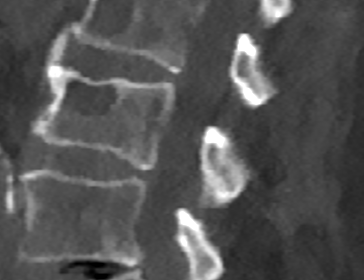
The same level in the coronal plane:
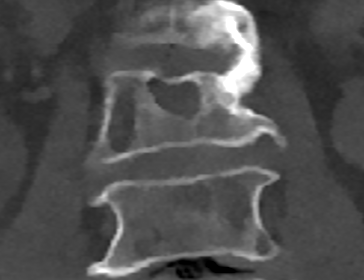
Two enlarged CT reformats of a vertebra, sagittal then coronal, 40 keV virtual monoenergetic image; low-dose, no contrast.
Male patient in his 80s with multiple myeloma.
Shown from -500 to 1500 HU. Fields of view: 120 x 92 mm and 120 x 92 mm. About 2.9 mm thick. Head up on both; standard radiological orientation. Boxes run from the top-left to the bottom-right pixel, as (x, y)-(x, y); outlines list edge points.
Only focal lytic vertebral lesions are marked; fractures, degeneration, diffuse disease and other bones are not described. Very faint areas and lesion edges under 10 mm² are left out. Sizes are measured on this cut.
Region: lumbar spine.
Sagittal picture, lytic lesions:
Osteolytic lesion, partly visible, outline (98, 0) (132, 0) (130, 22) (123, 32) (105, 36) (103, 33) (87, 28) (87, 23) (92, 17).
Osteolytic lesion, 1.8 x 1.1 cm, outline (72, 81) (82, 81) (93, 86) (111, 85) (115, 89) (115, 102) (103, 114) (81, 114) (79, 111) (64, 107) (66, 87).
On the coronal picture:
Osteolytic lesion, 0.6 x 0.2 cm, at (150, 22)-(167, 31).
Osteolytic lesion, 2.2 x 0.9 cm, outline (130, 87) (134, 90) (135, 137) (124, 151) (116, 152) (111, 149) (108, 125) (114, 116) (113, 108) (117, 92).
Osteolytic lesion, 1.9 x 1.2 cm, outline (151, 78) (162, 80) (167, 84) (194, 83) (199, 89) (199, 108) (193, 116) (187, 118) (160, 107) (147, 86).
Osteolytic lesion, 1.4 x 0.7 cm, outline (242, 188) (249, 194) (249, 214) (243, 220) (243, 229) (237, 230) (230, 226) (226, 215) (235, 196) (241, 192).
Osteolytic lesion, 0.6 x 0.5 cm, at (256, 235)-(270, 253).
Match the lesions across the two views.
The lesion at (63, 81)-(115, 114) (sagittal) is the one at (147, 78)-(199, 118) (coronal): 17 mm front to back, 17 mm side to side, 13 mm tall.